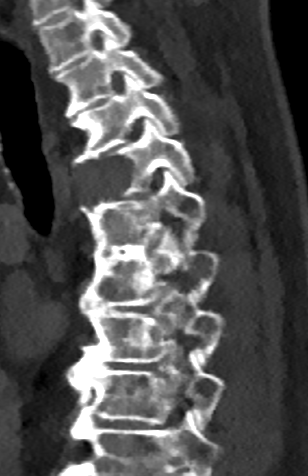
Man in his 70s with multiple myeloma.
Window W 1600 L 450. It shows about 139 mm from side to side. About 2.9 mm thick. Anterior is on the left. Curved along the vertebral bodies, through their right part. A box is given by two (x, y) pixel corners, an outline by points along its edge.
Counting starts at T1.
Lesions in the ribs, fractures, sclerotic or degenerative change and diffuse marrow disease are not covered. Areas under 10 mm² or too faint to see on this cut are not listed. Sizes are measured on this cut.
Sagittal reconstruction of a spine CT, 40 keV virtual monoenergetic image; non-contrast, dual-layer spectral CT.
Levels shown: T1 to T10.
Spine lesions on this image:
| Label | Size on this cut | Position |
|---|---|---|
| focal lytic lesion | 14 x 8 mm | (64, 22)-(82, 50) |
| focal lytic lesion | 9 x 4 mm | (101, 125)-(118, 141) |
| focal lytic lesion | 28 x 18 mm | outline (114, 156) (129, 158) (134, 164) (130, 185) (120, 195) (83, 196) (81, 191) (85, 181) (80, 165) (85, 161) |
| focal lytic lesion | 16 x 10 mm | outline (109, 277) (113, 278) (113, 285) (118, 293) (131, 288) (134, 291) (134, 295) (132, 297) (119, 298) (116, 294) (112, 299) (106, 298) (100, 293) (99, 286) |
| focal lytic lesion | 11 x 7 mm | (127, 376)-(150, 393) |
| focal lytic lesion | 11 x 8 mm | (99, 434)-(121, 453) |
| focal lytic lesion | 12 x 7 mm | (133, 436)-(156, 451) |